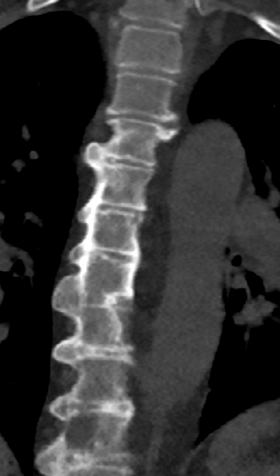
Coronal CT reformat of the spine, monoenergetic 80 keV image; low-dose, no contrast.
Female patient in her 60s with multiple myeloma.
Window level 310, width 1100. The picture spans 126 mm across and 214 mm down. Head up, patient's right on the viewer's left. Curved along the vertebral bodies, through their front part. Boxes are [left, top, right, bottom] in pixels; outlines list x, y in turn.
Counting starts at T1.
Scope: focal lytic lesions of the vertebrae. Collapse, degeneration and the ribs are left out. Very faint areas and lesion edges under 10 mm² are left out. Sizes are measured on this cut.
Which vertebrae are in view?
Levels shown: T1 to T11.
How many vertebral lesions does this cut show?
Two focal lytic lesions.
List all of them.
- Focal lytic lesion, partly visible, at [165, 0, 181, 8].
- Focal lytic lesion, 18 mm, at [65, 415, 97, 446].